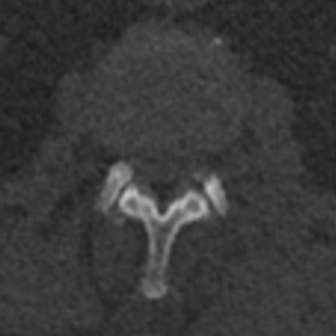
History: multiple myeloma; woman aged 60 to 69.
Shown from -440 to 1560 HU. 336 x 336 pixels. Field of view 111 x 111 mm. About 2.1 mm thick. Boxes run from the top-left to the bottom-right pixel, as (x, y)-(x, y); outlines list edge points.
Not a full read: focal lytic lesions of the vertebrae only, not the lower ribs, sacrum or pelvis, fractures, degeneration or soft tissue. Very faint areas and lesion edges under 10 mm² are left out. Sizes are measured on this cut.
Axial CT slice, enlarged on the vertebra, standard (polyenergetic) image; low-dose, no contrast.
Lumbar spine.
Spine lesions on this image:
No focal lytic lesion is marked on this image.